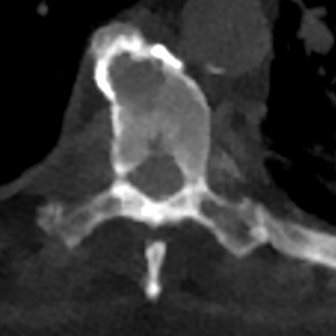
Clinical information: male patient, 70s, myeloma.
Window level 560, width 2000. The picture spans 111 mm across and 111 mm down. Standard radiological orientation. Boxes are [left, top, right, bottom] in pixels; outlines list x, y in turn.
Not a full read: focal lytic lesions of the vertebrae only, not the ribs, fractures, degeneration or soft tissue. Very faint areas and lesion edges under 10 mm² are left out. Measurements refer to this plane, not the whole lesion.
Axial CT slice, enlarged on the vertebra, 40 keV virtual monoenergetic image; low-dose, no contrast.
Thoracic spine.
Spine lesions on this image:
19 x 13 mm focal osteolytic lesion, outline [123, 53, 128, 53, 132, 62, 149, 62, 161, 71, 164, 81, 150, 92, 143, 91, 131, 96, 116, 90, 113, 87, 110, 66].
Total: one focal osteolytic lesion.